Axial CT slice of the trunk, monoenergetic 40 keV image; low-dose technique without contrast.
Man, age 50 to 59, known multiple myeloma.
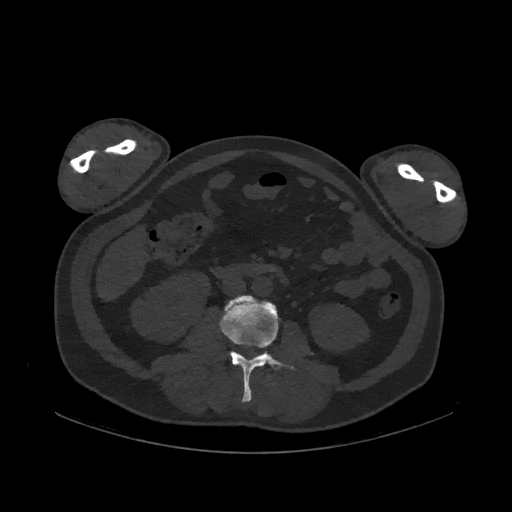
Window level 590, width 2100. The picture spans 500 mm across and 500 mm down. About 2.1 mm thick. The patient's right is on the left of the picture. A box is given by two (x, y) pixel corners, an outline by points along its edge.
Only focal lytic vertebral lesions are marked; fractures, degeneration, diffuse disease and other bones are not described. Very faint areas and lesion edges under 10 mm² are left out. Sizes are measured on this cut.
Region: lumbar spine.
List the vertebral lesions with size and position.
No lytic lesion is recorded on this cut.